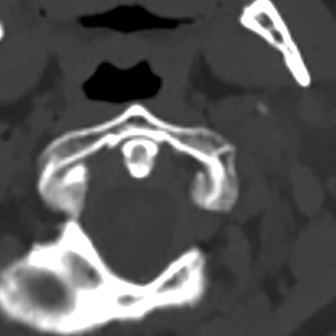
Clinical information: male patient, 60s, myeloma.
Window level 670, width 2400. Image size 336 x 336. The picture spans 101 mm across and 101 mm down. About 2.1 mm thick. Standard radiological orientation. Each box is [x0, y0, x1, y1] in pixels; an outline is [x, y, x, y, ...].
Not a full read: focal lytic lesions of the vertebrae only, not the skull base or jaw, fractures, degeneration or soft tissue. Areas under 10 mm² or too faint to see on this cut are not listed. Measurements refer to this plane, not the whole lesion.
Axial CT of the spine, zoomed in, monoenergetic 40 keV image; unenhanced low-dose dual-energy scan.
The slice cuts parts of C1 and C2.
C1 lies at [39, 105, 237, 212].
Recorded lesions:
No lytic lesion was outlined on this cut.